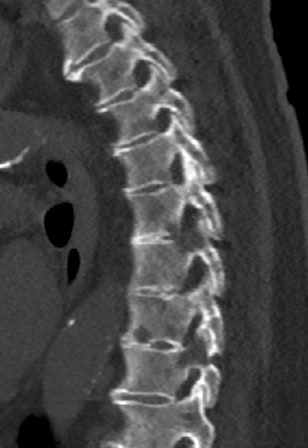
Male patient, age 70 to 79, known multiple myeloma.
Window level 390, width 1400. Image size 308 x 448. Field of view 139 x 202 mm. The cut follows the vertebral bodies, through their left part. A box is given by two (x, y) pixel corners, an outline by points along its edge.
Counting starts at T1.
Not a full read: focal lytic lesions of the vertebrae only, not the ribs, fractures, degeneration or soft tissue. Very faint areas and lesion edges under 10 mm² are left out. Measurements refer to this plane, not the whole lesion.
Spine CT, sagittal reformat, conventional image; unenhanced low-dose dual-energy scan.
The image shows T1 to T10.
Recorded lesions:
7 x 4 mm lytic lesion, at (109, 64)-(121, 78). Lytic lesion, 9 x 6 mm, at (146, 202)-(164, 219); mean about 120 HU. 4 x 3 mm lytic lesion, at (168, 224)-(175, 231). Lytic lesion, 7 x 6 mm, at (137, 327)-(149, 340). Lytic lesion, 10 x 4 mm, at (146, 298)-(165, 310). 6 x 5 mm lytic lesion, at (179, 353)-(191, 365).
Total: six lytic lesions.